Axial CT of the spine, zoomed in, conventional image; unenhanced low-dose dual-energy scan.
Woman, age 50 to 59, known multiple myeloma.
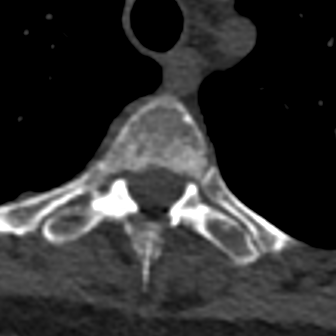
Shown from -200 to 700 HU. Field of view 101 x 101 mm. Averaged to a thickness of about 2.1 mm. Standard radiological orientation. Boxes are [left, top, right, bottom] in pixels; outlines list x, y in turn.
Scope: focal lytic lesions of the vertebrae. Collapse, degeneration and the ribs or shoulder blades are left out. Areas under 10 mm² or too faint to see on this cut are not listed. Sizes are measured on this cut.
Region: thoracic spine.
Levels in the slice: T3 and T4.
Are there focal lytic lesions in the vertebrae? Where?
No lytic lesion was outlined on this cut.